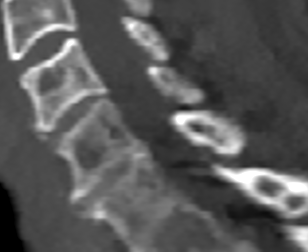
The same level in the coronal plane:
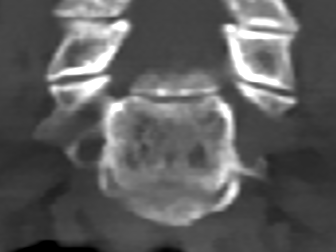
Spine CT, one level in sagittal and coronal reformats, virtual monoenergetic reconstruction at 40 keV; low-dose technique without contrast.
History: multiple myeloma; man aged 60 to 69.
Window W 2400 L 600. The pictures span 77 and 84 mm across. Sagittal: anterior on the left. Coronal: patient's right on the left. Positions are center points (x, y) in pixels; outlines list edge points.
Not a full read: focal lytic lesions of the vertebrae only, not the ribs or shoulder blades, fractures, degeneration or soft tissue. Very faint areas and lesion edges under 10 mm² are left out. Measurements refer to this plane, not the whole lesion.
Cervical and thoracic spine.
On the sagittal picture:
Lytic lesion, 8 x 5 mm, outline (58, 67) (62, 69) (60, 84) (49, 90) (41, 90) (40, 80) (44, 73). 8 x 7 mm lytic lesion, outline (83, 140) (105, 149) (100, 162) (89, 169) (80, 165) (75, 154) (75, 143). Lytic lesion, 7 x 4 mm, outline (198, 221) (210, 229) (213, 244) (208, 245) (193, 236).
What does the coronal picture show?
6 x 4 mm lytic lesion, outline (197, 145) (203, 148) (203, 166) (190, 167) (189, 153).
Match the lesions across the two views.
Sagittal center (90, 154) matches coronal center (196, 156); AP 8 mm, transverse 4 mm, craniocaudal 7 mm.